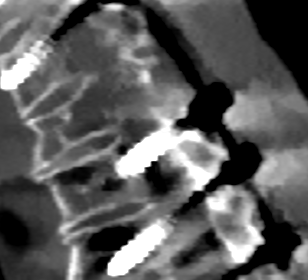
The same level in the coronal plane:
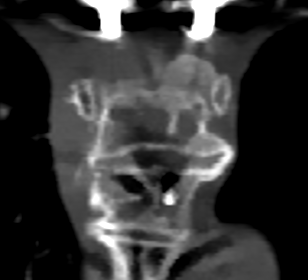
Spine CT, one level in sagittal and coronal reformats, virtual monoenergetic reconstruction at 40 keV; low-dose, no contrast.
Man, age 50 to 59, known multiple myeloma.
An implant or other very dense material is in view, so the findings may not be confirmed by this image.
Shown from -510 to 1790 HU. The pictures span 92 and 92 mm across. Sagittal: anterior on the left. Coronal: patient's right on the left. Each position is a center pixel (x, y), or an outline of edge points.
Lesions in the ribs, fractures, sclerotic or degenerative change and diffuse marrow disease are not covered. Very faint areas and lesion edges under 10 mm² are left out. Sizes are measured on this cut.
Thoracic spine.
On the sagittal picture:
Focal lytic lesion, 14 by 10 mm, at center (88, 111).
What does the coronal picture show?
20 by 12 mm focal lytic lesion, seen as 2 separate areas, of which the first was measured, center (149, 123) and center (188, 123).